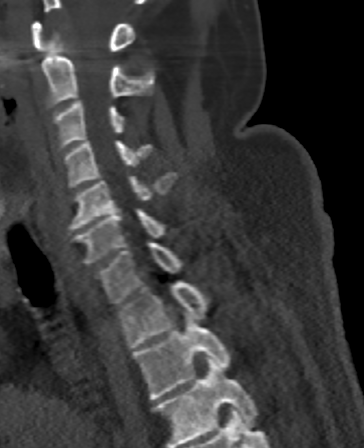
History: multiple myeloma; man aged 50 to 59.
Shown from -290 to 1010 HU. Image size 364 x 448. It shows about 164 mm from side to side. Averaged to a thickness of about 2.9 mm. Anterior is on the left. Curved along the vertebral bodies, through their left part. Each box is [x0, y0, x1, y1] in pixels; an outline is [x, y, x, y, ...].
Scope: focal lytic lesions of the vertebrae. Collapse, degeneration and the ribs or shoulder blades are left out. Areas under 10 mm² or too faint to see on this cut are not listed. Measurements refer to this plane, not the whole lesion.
Sagittal reconstruction of a spine CT, standard (polyenergetic) image; low-dose technique without contrast.
The image shows C1 to T4.
Levels:
C1: [31, 23, 134, 49]
C2: [42, 48, 154, 104]
C3: [55, 100, 123, 146]
C4: [64, 140, 151, 186]
C5: [69, 174, 175, 231]
C6: [74, 210, 165, 263]
C7: [98, 242, 180, 303]
T1: [118, 281, 208, 347]
T2: [133, 316, 230, 399]
T3: [155, 359, 256, 447]
T4: [190, 412, 269, 447]
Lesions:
Focal osteolytic lesion, 10 x 5 mm, at [128, 294, 147, 307].
In all, one focal osteolytic lesion on this image.